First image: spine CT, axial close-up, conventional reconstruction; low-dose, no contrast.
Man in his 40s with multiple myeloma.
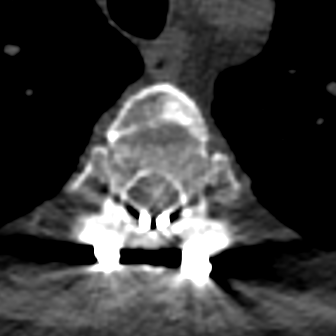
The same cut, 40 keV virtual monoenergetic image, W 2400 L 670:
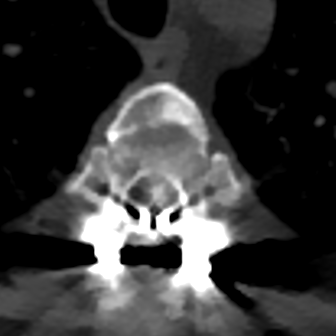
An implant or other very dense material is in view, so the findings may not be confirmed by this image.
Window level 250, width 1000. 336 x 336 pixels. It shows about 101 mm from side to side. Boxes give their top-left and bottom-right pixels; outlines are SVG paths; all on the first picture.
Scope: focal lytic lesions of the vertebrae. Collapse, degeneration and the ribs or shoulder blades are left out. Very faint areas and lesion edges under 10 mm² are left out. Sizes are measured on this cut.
Region: thoracic spine.
Levels in the slice: T3 and T4.
Findings:
No lytic lesion was outlined on this cut.